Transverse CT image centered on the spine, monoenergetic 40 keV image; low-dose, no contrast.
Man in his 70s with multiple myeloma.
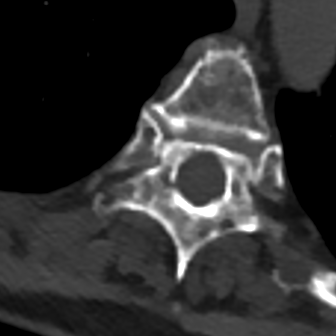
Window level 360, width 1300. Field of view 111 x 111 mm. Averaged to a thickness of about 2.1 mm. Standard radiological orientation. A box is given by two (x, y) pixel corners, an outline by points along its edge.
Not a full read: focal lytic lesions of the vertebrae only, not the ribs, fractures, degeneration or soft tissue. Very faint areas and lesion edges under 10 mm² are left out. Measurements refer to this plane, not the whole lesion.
The slice lies in the thoracic spine.
Lesions:
| Label | Size on this cut | Position |
|---|---|---|
| osteolytic lesion | 15 mm | in 2 parts (size of the first), outline (197, 83) (203, 86) (221, 84) (224, 87) (224, 93) (212, 105) (200, 103) (197, 111) (189, 113) (184, 108) (190, 99) (196, 97) and outline (242, 74) (247, 74) (251, 78) (251, 83) (240, 86) (239, 89) (245, 96) (245, 101) (242, 105) (234, 106) (231, 103) (231, 97) (236, 90) (228, 85) (235, 83) |